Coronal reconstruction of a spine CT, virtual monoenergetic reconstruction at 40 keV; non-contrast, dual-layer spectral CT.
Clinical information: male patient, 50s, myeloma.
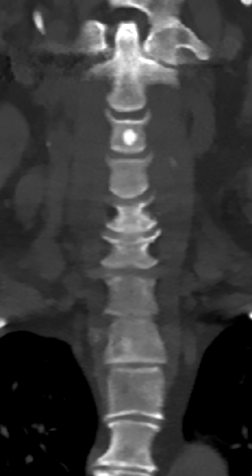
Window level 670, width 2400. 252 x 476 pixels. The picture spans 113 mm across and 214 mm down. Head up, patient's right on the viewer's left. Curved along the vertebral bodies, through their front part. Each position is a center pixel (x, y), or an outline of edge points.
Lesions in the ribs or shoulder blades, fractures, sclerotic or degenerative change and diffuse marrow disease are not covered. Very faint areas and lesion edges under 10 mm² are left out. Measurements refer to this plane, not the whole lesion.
Levels shown: C1 to T4.
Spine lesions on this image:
6 x 5 mm focal osteolytic lesion, at center (129, 451).
In all, one focal osteolytic lesion on this image.